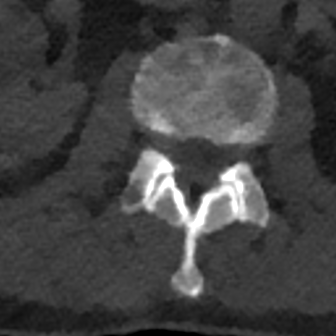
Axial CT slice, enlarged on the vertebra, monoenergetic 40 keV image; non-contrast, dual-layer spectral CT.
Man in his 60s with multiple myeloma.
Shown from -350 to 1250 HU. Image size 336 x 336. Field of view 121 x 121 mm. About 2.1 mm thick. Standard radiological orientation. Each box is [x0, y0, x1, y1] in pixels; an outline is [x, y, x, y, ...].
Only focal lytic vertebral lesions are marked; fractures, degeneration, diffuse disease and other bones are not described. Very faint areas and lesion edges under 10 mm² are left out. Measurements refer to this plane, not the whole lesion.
Lumbar spine.
The vertebra's cross-section is at [122, 36, 276, 226].
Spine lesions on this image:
| Label | Size on this cut | Position |
|---|---|---|
| focal lytic lesion | 9 mm | seen as 2 separate areas, of which the first was measured, outline [199, 41, 217, 44, 218, 57, 211, 58, 207, 63, 204, 63, 203, 53, 198, 49] and [223, 52, 239, 64] |